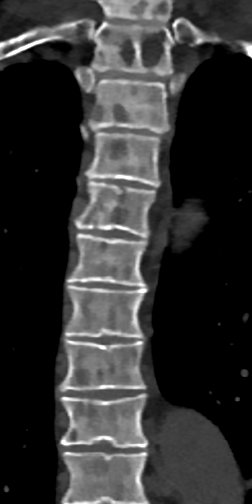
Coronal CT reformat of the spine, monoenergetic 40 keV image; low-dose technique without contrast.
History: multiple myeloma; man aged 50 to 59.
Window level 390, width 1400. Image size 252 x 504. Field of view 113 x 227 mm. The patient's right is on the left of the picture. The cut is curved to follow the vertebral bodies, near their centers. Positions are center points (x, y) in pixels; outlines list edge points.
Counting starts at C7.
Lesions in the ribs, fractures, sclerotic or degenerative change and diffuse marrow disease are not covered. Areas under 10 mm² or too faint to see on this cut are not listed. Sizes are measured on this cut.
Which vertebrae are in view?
Levels shown: C7 to T9.
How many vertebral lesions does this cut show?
Six lytic lesions.
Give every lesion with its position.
- 1.8 x 1.0 cm lytic lesion, in 2 parts (size of the first), center (152, 48) and center (127, 51).
- 0.7 x 0.4 cm lytic lesion, at center (97, 112).
- 0.8 x 0.6 cm lytic lesion, at center (119, 112).
- 0.8 x 0.6 cm lytic lesion, at center (116, 148).
- 1.9 x 0.5 cm lytic lesion, in 3 parts (size of the first), center (95, 205), center (118, 215) and center (122, 198).
- 0.6 x 0.3 cm lytic lesion, at center (79, 376).